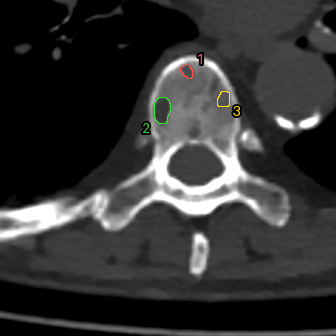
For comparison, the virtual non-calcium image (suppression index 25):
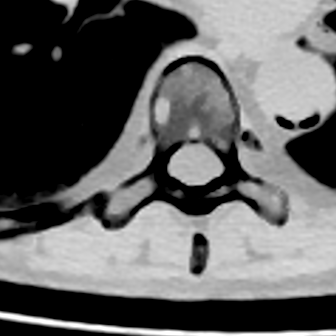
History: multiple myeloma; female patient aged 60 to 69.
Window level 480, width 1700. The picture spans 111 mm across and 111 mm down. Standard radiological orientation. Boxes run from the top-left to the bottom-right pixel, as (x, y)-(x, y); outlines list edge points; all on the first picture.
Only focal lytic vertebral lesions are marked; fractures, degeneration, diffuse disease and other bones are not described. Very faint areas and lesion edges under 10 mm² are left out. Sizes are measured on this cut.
Top picture: axial CT slice, enlarged on the vertebra, 40 keV virtual monoenergetic image; unenhanced low-dose dual-energy scan.
Thoracic spine.
Vertebra: (96, 55)-(288, 230).
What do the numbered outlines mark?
1. 4 by 3 mm focal osteolytic lesion, at (181, 65)-(191, 77).
2. 8 by 5 mm focal osteolytic lesion, at (155, 98)-(169, 122).
3. 5 by 3 mm focal osteolytic lesion, at (218, 92)-(228, 105).